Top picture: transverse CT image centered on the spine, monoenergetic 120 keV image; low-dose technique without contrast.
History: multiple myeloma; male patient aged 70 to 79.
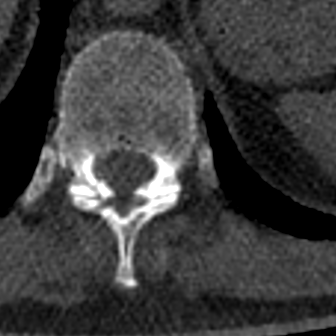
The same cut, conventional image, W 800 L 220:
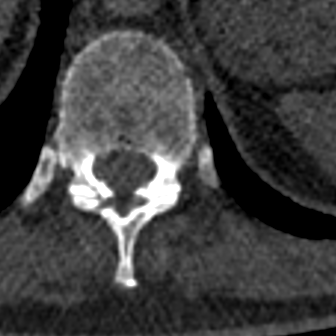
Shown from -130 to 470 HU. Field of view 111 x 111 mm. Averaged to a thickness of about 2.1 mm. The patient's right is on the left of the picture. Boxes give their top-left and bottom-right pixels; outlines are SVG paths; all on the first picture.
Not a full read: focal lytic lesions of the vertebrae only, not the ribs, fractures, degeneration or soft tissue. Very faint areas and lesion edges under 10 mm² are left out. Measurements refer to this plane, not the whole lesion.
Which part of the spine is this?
Thoracic spine.
The slice cuts parts of T10 and T11.
T11 lies at x1=56 y1=31 x2=195 y2=199.
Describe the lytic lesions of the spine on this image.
No lytic lesion is recorded on this cut.